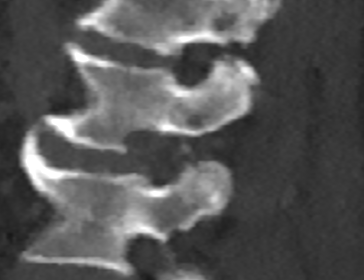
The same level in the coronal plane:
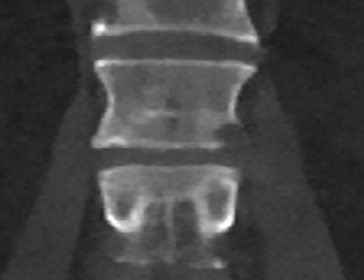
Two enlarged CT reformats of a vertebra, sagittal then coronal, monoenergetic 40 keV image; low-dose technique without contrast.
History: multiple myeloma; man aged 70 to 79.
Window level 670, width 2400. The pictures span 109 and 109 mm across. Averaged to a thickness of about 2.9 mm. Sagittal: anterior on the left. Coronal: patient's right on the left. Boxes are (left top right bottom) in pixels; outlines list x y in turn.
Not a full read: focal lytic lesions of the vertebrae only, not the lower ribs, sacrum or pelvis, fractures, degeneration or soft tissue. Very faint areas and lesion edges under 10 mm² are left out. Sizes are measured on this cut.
Region: thoracic and lumbar spine.
Centered on L1. Also in view: T12 and L2.
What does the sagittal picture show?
- Focal lytic lesion, 8 by 6 mm, at (124 131 148 152).
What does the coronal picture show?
Focal lytic lesion, partly visible, at (104 0 118 23).
Focal lytic lesion, 7 by 6 mm, at (215 124 237 145).
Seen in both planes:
Sagittal (124 131 148 152) matches coronal (215 124 237 145); AP 7 mm, transverse 7 mm, craniocaudal 6 mm.